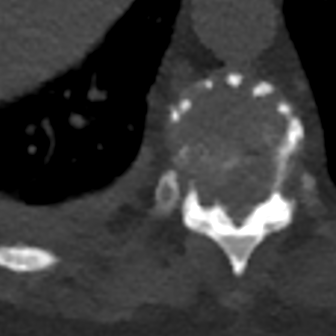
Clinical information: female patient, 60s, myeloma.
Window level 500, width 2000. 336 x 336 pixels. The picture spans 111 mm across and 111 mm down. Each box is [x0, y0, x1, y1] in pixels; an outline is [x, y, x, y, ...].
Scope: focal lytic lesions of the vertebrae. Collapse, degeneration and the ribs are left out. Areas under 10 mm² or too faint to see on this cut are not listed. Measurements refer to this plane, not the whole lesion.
Axial CT of the spine, zoomed in, monoenergetic 40 keV image; low-dose, no contrast.
Region: thoracic spine.
The slice cuts parts of T10 and T11.
Recorded lesions:
37 x 25 mm osteolytic lesion, outline [219, 79, 230, 87, 248, 82, 254, 96, 278, 96, 276, 111, 288, 123, 277, 143, 276, 135, 265, 129, 252, 152, 224, 150, 222, 144, 216, 154, 203, 149, 195, 157, 190, 146, 180, 142, 178, 122, 191, 109, 191, 101].
Total: one osteolytic lesion.